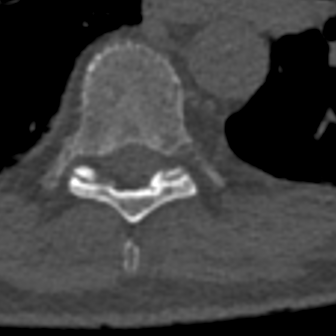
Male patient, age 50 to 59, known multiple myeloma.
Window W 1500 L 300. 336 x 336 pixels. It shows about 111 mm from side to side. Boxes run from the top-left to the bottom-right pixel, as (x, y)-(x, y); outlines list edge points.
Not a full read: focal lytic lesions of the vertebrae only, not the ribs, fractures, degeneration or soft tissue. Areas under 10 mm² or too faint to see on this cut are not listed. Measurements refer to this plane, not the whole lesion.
Spine CT, axial close-up, conventional image; low-dose, no contrast.
The slice lies in the thoracic spine.
The vertebra's cross-section is at (68, 42)-(196, 221).
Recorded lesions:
Focal lytic lesion, 0.8 x 0.5 cm, at (87, 116)-(102, 138). Focal lytic lesion, 0.8 x 0.4 cm, at (107, 83)-(123, 106). Focal lytic lesion, 0.5 x 0.4 cm, at (163, 134)-(176, 147).
In all, three focal lytic lesions on this image.